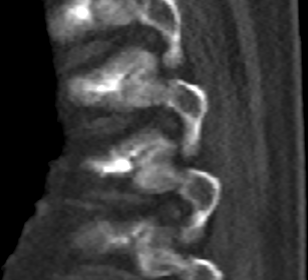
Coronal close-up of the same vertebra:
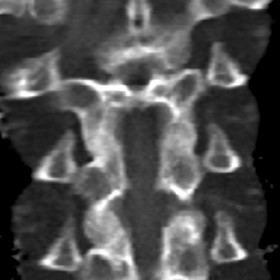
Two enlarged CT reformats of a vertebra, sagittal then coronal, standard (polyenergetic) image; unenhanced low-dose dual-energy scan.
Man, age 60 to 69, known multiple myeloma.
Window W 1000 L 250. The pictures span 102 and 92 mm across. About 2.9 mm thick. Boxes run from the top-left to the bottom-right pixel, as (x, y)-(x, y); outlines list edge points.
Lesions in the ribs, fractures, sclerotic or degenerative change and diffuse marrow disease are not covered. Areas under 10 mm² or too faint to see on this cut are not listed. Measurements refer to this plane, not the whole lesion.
Region: thoracic spine.
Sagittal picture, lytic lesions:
- 6 mm focal lytic lesion, at (154, 8)-(170, 20).
- 6 mm focal lytic lesion, at (178, 90)-(194, 105).
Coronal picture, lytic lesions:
9 mm focal lytic lesion, at (70, 85)-(92, 101).
4 mm focal lytic lesion, at (182, 79)-(193, 90).
6 mm focal lytic lesion, at (182, 251)-(193, 270).
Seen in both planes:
The lesion at (178, 90)-(194, 105) (sagittal) is the one at (70, 85)-(92, 101) (coronal): 5 mm front to back, 7 mm side to side, 5 mm tall.